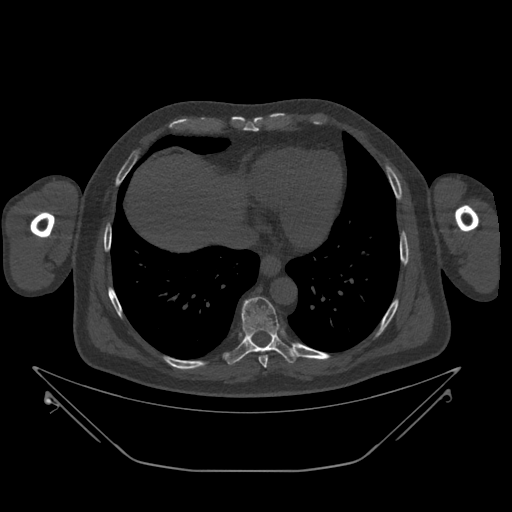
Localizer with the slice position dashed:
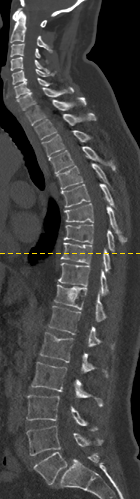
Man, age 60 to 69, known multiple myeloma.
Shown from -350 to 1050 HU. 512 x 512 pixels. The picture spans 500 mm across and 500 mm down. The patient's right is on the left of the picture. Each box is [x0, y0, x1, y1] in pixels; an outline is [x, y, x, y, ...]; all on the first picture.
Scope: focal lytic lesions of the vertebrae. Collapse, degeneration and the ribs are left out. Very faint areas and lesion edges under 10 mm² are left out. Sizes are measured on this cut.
First image: CT, axial slice, full field of view, standard (polyenergetic) image; low-dose, no contrast.
Levels in the slice: T8 and T9.
T9 lies at [226, 297, 296, 363].
Spine lesions on this image:
| Label | Size on this cut | Position |
|---|---|---|
| focal lytic lesion | 6 x 4 mm | [246, 310, 250, 315] |
| focal lytic lesion | 16 x 11 mm, about 20 HU inside | [252, 299, 267, 311] |
| focal lytic lesion | 14 x 7 mm, about 0 HU inside | [267, 314, 275, 325] |